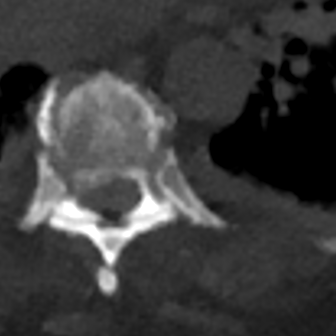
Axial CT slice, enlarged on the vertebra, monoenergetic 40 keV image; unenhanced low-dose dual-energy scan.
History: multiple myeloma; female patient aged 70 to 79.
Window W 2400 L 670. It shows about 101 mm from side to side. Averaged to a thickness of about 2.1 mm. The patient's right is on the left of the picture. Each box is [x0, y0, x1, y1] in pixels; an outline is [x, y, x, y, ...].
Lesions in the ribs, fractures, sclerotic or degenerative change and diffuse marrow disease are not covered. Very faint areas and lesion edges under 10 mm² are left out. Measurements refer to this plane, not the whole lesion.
The slice lies in the thoracic spine.
Recorded lesions:
No focal lytic lesion is marked on this image.